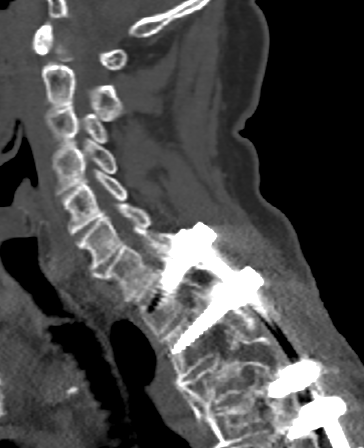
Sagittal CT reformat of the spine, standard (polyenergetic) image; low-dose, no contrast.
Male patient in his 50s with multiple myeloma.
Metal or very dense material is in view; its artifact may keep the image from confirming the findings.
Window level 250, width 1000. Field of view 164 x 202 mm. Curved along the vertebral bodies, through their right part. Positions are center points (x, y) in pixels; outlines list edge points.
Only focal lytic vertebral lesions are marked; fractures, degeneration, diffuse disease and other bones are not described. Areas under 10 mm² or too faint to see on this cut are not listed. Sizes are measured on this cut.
Levels shown: C1 to T5.
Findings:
7 by 3 mm focal lytic lesion, at center (54, 82). Focal lytic lesion, 6 by 5 mm, at center (119, 269). Focal lytic lesion, 8 by 6 mm, at center (159, 318).
Summary: three focal lytic lesions.